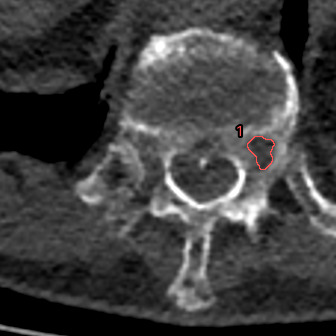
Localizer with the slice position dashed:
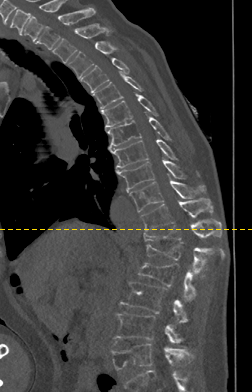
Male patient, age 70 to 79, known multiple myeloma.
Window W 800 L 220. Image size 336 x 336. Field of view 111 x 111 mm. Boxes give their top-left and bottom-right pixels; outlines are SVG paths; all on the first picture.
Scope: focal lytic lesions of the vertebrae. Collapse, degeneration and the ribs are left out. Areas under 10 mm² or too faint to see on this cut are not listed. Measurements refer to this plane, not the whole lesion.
Top picture: axial CT slice, enlarged on the vertebra, conventional image; non-contrast, dual-layer spectral CT.
The slice cuts parts of T11 and T12.
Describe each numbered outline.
1. Osteolytic lesion, 11 x 8 mm, at x1=248 y1=137 x2=273 y2=168.